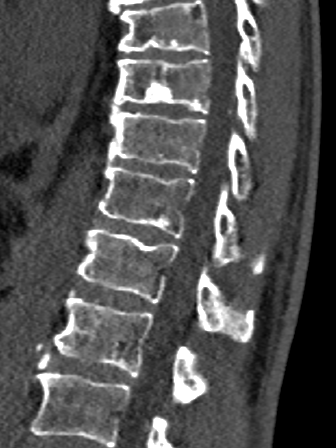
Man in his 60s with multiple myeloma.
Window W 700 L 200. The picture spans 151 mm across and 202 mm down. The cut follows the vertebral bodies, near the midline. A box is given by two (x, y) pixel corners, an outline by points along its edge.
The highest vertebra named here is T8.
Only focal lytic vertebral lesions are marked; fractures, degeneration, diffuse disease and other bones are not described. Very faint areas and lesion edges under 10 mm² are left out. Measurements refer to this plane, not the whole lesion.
Sagittal CT reformat of the spine, conventional image; low-dose technique without contrast.
Levels shown: T8 to L2.
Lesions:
12 x 8 mm focal lytic lesion, at (136, 17)-(154, 42); attenuation near 30 HU.
6 x 4 mm focal lytic lesion, at (191, 6)-(200, 18).
8 x 6 mm focal lytic lesion, at (71, 333)-(87, 347).
5 x 3 mm focal lytic lesion, at (119, 341)-(126, 351).